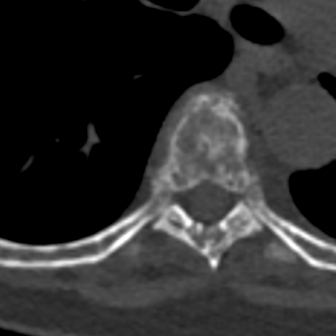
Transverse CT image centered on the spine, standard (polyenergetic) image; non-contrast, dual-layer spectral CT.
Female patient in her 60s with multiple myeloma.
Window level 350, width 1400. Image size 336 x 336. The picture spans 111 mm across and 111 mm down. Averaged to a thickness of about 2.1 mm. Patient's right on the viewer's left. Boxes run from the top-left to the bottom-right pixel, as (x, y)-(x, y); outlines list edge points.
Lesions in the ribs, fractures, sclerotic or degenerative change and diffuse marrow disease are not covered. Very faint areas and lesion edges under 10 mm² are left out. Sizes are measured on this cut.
The slice lies in the thoracic spine.
Levels in the slice: T6 and T7.
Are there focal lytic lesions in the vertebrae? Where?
Focal osteolytic lesion, 6 mm, at (178, 136)-(193, 152). Focal osteolytic lesion, 10 mm, outline (227, 148) (233, 151) (239, 163) (236, 177) (226, 168) (224, 161) (218, 160) (226, 154).
Summary: two focal osteolytic lesions. The largest measures 10 mm.